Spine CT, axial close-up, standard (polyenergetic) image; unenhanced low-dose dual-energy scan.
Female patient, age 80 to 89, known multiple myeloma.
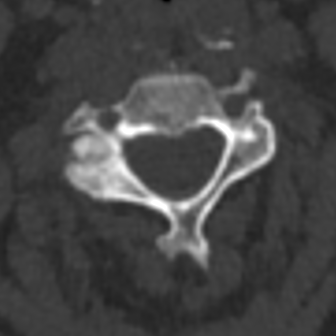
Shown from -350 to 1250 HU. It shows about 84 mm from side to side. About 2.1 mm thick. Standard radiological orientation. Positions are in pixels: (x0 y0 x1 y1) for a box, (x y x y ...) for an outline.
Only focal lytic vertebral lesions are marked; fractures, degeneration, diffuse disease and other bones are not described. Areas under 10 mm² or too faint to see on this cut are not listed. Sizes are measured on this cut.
The slice lies in the cervical spine.
Vertebra: (63 71 277 267).
Findings:
No lytic lesion is recorded on this cut.